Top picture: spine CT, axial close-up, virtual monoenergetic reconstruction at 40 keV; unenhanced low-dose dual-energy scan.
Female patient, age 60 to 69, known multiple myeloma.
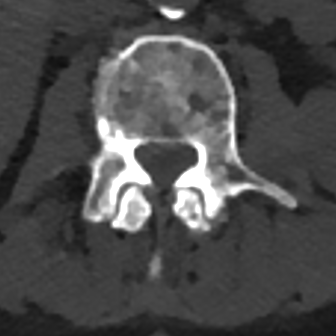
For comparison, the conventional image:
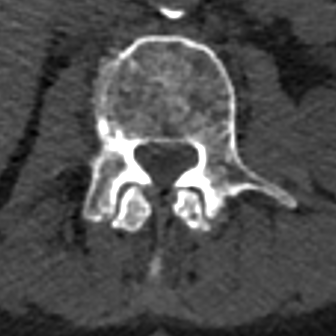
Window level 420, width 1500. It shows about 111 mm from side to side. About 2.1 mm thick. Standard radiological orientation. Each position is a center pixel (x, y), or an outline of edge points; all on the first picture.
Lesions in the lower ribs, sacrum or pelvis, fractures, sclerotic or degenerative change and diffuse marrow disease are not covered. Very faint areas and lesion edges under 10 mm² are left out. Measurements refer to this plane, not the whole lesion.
Lumbar spine.
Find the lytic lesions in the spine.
| Label | Size on this cut | Position |
|---|---|---|
| osteolytic lesion | 7 by 4 mm | center (127, 100) |
| osteolytic lesion | 8 by 7 mm | center (199, 103) |
| osteolytic lesion | 7 by 5 mm | center (200, 63) |